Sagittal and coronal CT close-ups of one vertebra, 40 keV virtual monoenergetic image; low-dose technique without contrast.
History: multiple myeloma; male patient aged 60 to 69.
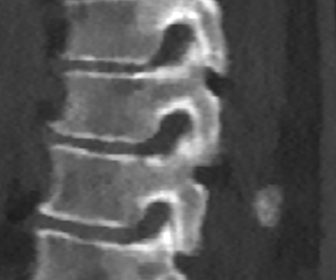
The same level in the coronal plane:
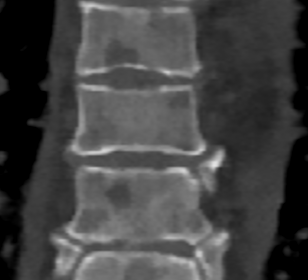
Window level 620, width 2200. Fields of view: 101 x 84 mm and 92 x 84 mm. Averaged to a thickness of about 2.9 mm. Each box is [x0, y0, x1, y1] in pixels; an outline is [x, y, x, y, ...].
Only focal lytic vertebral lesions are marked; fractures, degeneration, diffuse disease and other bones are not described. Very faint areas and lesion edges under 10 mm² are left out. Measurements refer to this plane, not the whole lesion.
Thoracic spine.
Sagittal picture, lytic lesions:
Partly shown lytic lesion, at [72, 0, 87, 19]. Lytic lesion, 10 mm, at [110, 79, 143, 93]. 12 mm lytic lesion, at [55, 172, 78, 209]. Partly shown lytic lesion, at [76, 268, 106, 279].
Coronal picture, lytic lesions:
10 mm lytic lesion, at [105, 40, 136, 66]. 7 mm lytic lesion, at [170, 91, 188, 107]. 8 mm lytic lesion, at [105, 182, 130, 208].
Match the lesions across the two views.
Sagittal [110, 79, 143, 93] matches coronal [170, 91, 188, 107]; AP 10 mm, transverse 6 mm, craniocaudal 5 mm.